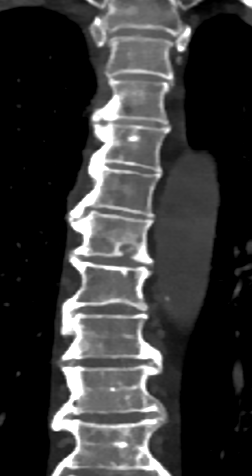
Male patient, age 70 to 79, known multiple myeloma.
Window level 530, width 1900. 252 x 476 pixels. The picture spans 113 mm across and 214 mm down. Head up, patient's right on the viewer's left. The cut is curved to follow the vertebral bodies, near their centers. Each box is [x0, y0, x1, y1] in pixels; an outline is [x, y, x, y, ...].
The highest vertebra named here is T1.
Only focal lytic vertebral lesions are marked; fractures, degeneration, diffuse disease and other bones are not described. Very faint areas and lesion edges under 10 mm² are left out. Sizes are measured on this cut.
Coronal CT reformat of the spine, virtual monoenergetic reconstruction at 40 keV; non-contrast, dual-layer spectral CT.
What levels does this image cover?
The image shows T1 to T10.
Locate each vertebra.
T1: [104, 0, 181, 34]
T2: [106, 36, 172, 78]
T3: [95, 80, 168, 123]
T4: [89, 125, 168, 171]
T5: [71, 165, 159, 216]
T6: [72, 212, 151, 262]
T7: [63, 258, 148, 311]
T8: [63, 313, 161, 363]
T9: [54, 366, 163, 420]
T10: [52, 419, 170, 475]
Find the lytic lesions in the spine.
- Partly shown osteolytic lesion, at [156, 0, 171, 10].
- 0.6 x 0.4 cm osteolytic lesion, at [164, 19, 177, 28].